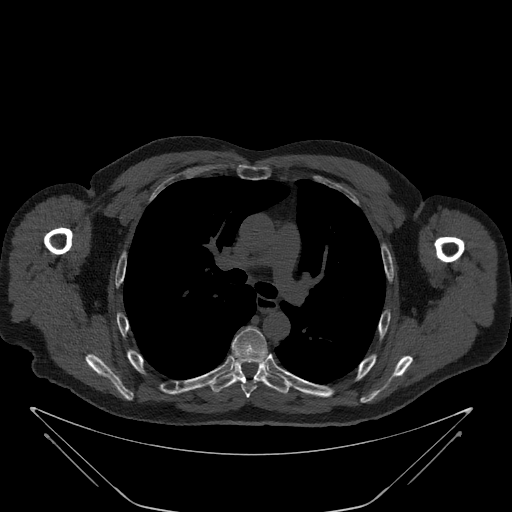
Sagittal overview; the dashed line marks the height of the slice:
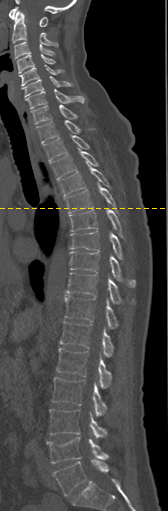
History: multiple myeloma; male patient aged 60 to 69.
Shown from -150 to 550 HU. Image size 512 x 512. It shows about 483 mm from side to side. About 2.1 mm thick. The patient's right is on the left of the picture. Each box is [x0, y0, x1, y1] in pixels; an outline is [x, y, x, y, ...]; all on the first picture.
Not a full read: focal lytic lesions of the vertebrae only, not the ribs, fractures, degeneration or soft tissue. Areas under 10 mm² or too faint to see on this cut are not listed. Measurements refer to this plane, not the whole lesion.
First image: transverse CT image of the body, monoenergetic 80 keV image; low-dose technique without contrast.
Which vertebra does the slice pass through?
Levels in the slice: T6 and T7.
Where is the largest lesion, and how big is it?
No focal lytic lesion is marked on this image.